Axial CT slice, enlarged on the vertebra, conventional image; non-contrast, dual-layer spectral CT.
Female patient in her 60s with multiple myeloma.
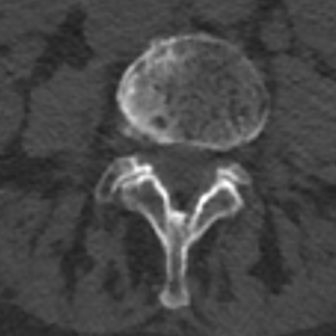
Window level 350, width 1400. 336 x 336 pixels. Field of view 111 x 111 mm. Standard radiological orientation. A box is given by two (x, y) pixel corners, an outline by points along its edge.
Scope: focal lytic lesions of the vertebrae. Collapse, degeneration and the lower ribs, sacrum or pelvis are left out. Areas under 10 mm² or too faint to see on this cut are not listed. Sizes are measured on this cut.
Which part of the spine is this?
The slice lies in the lumbar spine.
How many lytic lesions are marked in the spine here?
Four focal lytic lesions.
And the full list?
5 mm focal lytic lesion, at (152, 116)-(166, 127).
10 mm focal lytic lesion, outline (184, 110) (193, 110) (198, 116) (207, 120) (204, 126) (200, 121) (196, 123) (195, 129) (191, 131) (192, 138) (190, 139) (185, 138) (184, 129) (179, 126) (180, 119) (189, 117) (184, 114); about 40 HU inside.
9 mm focal lytic lesion, at (227, 98)-(249, 124).
5 mm focal lytic lesion, at (259, 99)-(269, 112).